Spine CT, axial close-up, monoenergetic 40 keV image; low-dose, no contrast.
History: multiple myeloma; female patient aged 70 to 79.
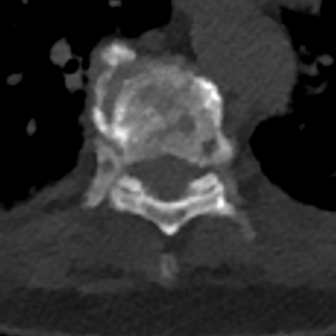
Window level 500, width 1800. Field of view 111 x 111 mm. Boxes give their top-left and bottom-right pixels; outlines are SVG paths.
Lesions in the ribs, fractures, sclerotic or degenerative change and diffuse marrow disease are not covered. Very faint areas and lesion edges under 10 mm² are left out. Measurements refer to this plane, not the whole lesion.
Region: thoracic spine.
The slice cuts parts of T7, T8 and T9.
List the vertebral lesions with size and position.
[{"label": "lytic lesion", "size": "0.7 x 0.4 cm", "location": "x1=203 y1=138 x2=216 y2=155"}]